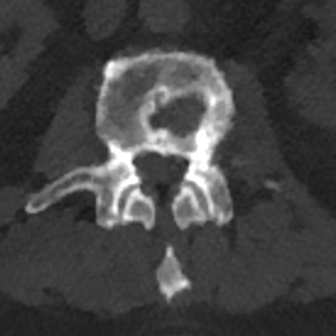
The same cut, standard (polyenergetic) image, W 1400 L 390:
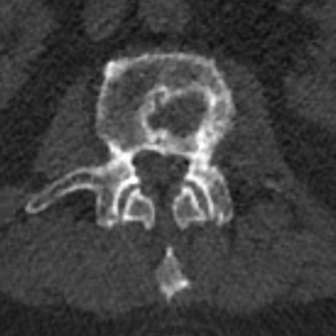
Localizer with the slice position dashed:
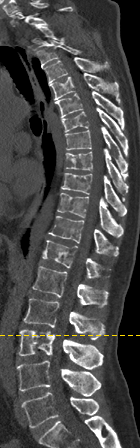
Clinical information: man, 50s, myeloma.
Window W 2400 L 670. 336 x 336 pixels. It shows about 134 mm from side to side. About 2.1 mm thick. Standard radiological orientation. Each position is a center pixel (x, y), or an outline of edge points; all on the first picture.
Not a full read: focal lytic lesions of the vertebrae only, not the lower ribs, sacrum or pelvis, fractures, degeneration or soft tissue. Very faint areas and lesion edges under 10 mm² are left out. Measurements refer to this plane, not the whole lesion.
First image: axial CT of the spine, zoomed in, 40 keV virtual monoenergetic image; non-contrast, dual-layer spectral CT.
The slice cuts parts of L2 and L3.
Spine lesions on this image:
6 by 5 mm lytic lesion, at center (156, 120).